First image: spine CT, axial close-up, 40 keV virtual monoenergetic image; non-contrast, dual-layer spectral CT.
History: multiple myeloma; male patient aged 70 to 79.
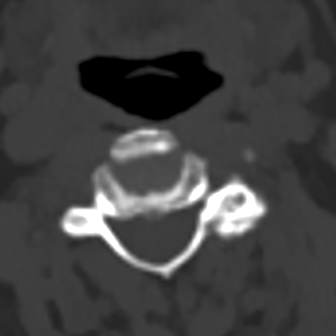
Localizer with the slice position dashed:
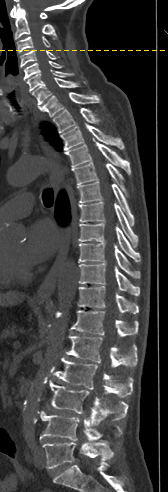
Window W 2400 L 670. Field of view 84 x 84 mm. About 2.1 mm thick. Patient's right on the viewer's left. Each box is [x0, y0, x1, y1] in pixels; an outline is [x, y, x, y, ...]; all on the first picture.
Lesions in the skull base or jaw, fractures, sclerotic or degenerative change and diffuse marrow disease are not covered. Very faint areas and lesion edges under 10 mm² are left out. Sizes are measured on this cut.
Levels in the slice: C3 and C4.
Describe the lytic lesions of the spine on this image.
No lytic lesion is recorded on this cut.